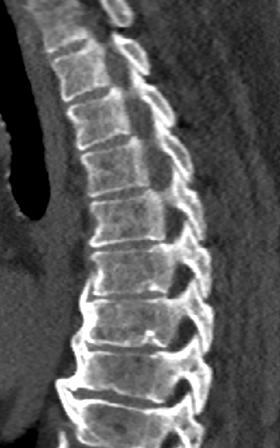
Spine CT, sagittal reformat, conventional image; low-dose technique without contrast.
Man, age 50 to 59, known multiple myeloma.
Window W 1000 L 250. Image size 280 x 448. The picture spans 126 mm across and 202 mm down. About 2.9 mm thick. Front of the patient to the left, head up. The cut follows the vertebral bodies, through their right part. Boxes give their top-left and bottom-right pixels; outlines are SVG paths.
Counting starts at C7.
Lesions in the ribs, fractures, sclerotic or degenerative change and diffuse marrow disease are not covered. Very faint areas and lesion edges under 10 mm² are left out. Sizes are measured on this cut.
The image shows C7 to T9.
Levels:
C7: x1=26 y1=0 x2=49 y2=10
T1: x1=33 y1=0 x2=132 y2=52
T2: x1=51 y1=34 x2=150 y2=101
T3: x1=66 y1=69 x2=176 y2=148
T4: x1=79 y1=116 x2=193 y2=196
T5: x1=89 y1=168 x2=206 y2=247
T6: x1=85 y1=223 x2=210 y2=296
T7: x1=79 y1=279 x2=213 y2=351
T8: x1=58 y1=333 x2=210 y2=413
T9: x1=55 y1=383 x2=204 y2=447
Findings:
Osteolytic lesion, 7 x 5 mm, at x1=101 y1=159 x2=113 y2=169.
Osteolytic lesion, 7 x 5 mm, at x1=132 y1=204 x2=143 y2=217.
Osteolytic lesion, 8 x 5 mm, at x1=140 y1=309 x2=154 y2=321.
Osteolytic lesion, 6 x 4 mm, at x1=114 y1=424 x2=126 y2=432.